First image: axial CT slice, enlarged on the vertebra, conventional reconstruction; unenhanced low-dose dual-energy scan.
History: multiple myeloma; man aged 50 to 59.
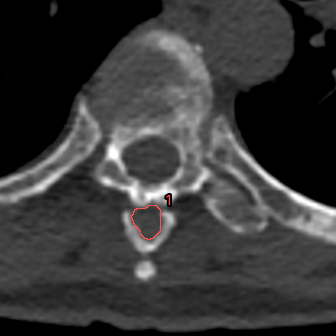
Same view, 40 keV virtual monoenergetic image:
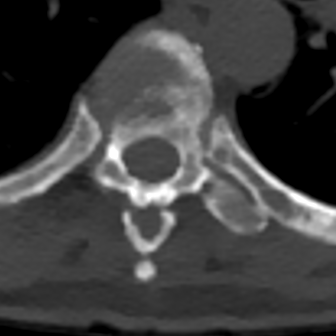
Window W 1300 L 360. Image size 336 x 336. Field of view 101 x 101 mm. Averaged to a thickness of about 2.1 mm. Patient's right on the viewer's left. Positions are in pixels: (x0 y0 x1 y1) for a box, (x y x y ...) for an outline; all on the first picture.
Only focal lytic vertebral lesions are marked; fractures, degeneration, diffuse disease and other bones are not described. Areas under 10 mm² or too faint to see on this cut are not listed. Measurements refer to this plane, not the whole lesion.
Thoracic spine.
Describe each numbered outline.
1. 10 mm focal lytic lesion, at (132 206 159 238).